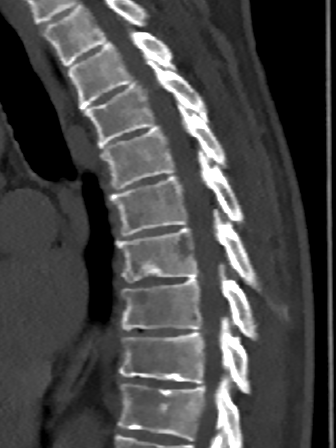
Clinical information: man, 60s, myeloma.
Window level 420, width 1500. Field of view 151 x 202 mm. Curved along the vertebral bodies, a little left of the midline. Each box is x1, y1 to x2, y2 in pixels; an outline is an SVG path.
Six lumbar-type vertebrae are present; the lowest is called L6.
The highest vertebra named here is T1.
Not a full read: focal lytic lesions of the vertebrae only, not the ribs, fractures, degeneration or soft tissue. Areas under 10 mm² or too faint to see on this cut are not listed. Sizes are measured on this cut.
Spine CT, sagittal reformat, 40 keV virtual monoenergetic image; low-dose, no contrast.
Levels shown: T1 to T11.
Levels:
T1: x1=26 y1=0 x2=75 y2=22; T2: x1=45 y1=0 x2=145 y2=65; T3: x1=68 y1=33 x2=172 y2=107; T4: x1=85 y1=61 x2=206 y2=146; T5: x1=102 y1=106 x2=223 y2=188; T6: x1=111 y1=152 x2=242 y2=234; T7: x1=119 y1=214 x2=255 y2=284; T8: x1=121 y1=268 x2=255 y2=335; T9: x1=119 y1=319 x2=249 y2=392; T10: x1=119 y1=379 x2=240 y2=447; T11: x1=116 y1=436 x2=220 y2=447
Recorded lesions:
5 mm focal lytic lesion, at x1=131 y1=261 x2=139 y2=272. Focal lytic lesion, 12 mm, at x1=176 y1=234 x2=190 y2=260. Focal lytic lesion, 6 mm, at x1=136 y1=290 x2=147 y2=302.
In all, three focal lytic lesions on this image. The largest measures 12 mm.